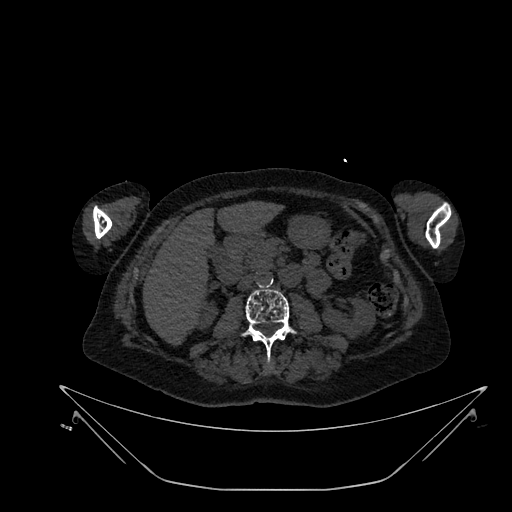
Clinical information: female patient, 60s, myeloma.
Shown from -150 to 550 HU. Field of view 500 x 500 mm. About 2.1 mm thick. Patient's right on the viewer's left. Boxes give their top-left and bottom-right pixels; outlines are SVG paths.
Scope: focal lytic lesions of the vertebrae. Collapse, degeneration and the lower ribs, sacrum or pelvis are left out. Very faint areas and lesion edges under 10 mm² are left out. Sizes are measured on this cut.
Axial CT slice of the trunk, conventional image; low-dose technique without contrast.
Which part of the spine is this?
Lumbar spine.
The slice passes through L3.
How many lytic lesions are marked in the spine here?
One osteolytic lesion.
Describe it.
Osteolytic lesion, 14 mm, seen as 7 separate areas, of which the first was measured, x1=261 y1=298 x2=268 y2=312, x1=249 y1=302 x2=255 y2=317, x1=254 y1=292 x2=266 y2=301, x1=273 y1=307 x2=282 y2=315, x1=275 y1=298 x2=279 y2=304, x1=269 y1=312 x2=274 y2=315 and x1=272 y1=293 x2=275 y2=297.